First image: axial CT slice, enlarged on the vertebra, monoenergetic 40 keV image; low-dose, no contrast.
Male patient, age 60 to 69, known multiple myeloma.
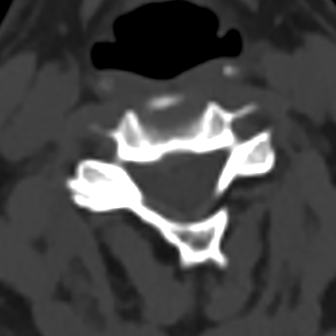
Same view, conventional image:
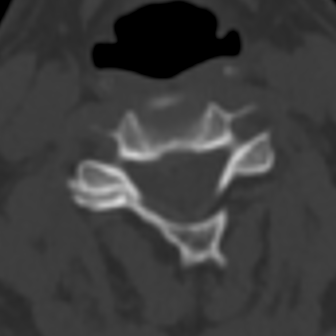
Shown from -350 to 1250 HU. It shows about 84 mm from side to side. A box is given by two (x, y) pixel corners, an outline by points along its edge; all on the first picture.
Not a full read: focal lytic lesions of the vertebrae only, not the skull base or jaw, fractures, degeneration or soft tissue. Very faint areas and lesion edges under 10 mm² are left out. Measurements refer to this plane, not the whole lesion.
Region: cervical spine.
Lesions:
No lytic lesion was outlined on this cut.